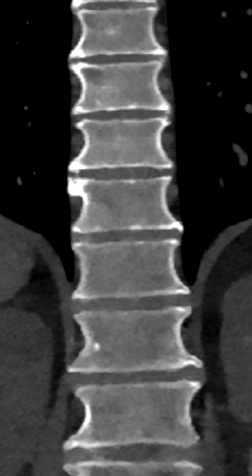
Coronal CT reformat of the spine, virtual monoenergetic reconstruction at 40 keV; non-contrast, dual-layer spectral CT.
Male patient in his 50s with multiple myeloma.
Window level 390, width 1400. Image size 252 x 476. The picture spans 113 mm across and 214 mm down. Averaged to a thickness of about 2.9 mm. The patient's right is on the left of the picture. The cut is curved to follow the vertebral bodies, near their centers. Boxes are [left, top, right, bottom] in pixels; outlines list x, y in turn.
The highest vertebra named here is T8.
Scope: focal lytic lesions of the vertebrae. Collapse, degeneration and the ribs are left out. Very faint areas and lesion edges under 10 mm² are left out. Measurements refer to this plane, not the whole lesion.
The image shows T8 to L3.
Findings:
[{"label": "lytic lesion", "size": "8 x 5 mm", "location": "[83, 69, 101, 80]"},
{"label": "lytic lesion", "size": "partly shown", "location": "[155, 471, 177, 475]"}]